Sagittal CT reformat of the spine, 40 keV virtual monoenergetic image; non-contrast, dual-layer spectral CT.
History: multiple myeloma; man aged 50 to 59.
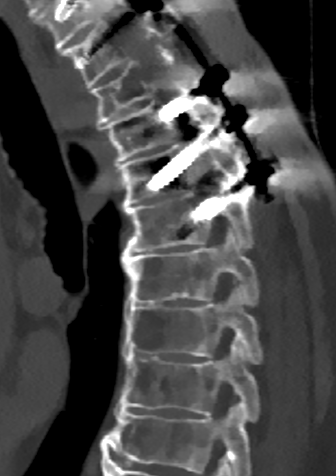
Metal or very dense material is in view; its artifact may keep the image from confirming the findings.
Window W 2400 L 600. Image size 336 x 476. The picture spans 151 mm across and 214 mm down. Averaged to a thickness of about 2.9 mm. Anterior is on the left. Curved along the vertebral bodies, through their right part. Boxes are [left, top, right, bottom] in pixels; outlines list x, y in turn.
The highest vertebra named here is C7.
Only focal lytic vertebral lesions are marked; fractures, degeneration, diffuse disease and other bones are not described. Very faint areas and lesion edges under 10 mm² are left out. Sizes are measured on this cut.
The image shows C7 to T11.
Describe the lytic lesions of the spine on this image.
8 mm focal osteolytic lesion, at [61, 21, 73, 37].
6 mm focal osteolytic lesion, at [86, 67, 95, 79].
14 mm focal osteolytic lesion, at [122, 69, 143, 98].
16 mm focal osteolytic lesion, at [139, 258, 162, 291].
20 mm focal osteolytic lesion, outline [196, 265, 202, 267, 209, 265, 206, 269, 209, 276, 195, 279, 195, 277, 190, 274, 187, 279, 180, 283, 181, 286, 171, 286, 176, 279, 181, 277, 177, 271, 181, 272, 184, 268, 190, 274].
18 mm focal osteolytic lesion, at [135, 311, 169, 349].
5 mm focal osteolytic lesion, at [207, 325, 216, 331].
13 mm focal osteolytic lesion, in 2 parts (size of the first), [133, 365, 155, 394] and [160, 377, 173, 401].
11 mm focal osteolytic lesion, at [131, 423, 149, 446].
16 mm focal osteolytic lesion, outline [173, 424, 182, 426, 182, 432, 190, 433, 191, 438, 186, 443, 186, 446, 180, 445, 171, 458, 168, 458, 166, 452, 170, 444].